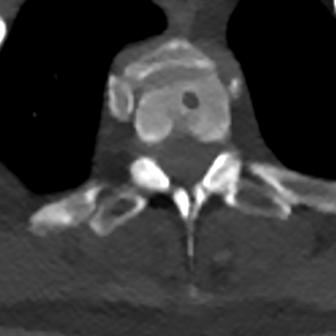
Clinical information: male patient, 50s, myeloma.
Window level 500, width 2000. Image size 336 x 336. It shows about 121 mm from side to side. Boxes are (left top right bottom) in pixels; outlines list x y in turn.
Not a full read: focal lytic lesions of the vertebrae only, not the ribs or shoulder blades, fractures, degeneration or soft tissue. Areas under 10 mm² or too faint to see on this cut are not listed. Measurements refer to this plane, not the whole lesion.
Transverse CT image centered on the spine, virtual monoenergetic reconstruction at 40 keV; unenhanced low-dose dual-energy scan.
The slice lies in the thoracic spine.
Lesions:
7 by 5 mm osteolytic lesion, at (182 92 198 108).
In all, one osteolytic lesion on this image.